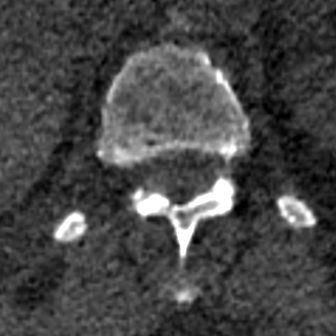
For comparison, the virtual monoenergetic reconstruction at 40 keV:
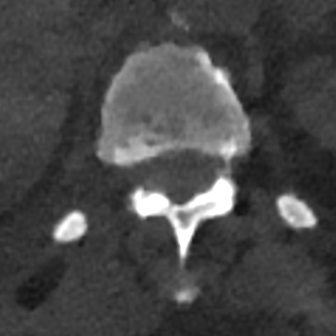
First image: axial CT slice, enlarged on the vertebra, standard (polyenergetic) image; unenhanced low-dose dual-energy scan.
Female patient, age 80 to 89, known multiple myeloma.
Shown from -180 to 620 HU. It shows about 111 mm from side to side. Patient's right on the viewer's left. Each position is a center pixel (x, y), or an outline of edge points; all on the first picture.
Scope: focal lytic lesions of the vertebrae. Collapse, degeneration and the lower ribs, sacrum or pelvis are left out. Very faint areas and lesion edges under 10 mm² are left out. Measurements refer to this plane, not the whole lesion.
The slice lies in the thoracic and lumbar spine.
Levels in the slice: T12 and L1.
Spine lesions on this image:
No lytic lesion was outlined on this cut.